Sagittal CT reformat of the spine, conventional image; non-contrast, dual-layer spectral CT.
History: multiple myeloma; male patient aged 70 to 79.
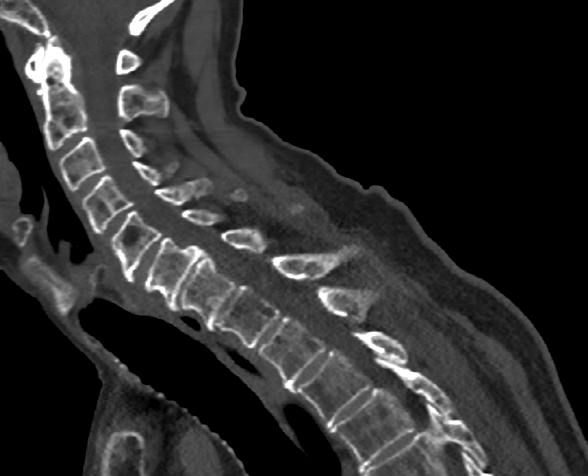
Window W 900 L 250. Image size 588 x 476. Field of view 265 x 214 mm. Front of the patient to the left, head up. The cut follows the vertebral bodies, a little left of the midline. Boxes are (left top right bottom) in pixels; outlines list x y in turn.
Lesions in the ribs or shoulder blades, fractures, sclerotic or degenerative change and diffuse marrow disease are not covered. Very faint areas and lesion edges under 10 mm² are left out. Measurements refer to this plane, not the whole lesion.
Vertebrae in view: C1 to T6.
Levels:
C1: (26 44 140 82); C2: (37 44 168 148); C3: (59 130 147 189); C4: (83 162 177 232); C5: (111 179 210 280); C6: (146 194 242 310); C7: (180 229 264 327); T1: (217 255 339 347); T2: (258 287 369 389); T3: (298 332 407 425); T4: (332 358 453 470); T5: (363 406 485 475); T6: (462 454 493 475)
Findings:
4 mm lytic lesion, at (46 78 53 84). 12 mm lytic lesion, at (52 107 75 127); about 30 HU inside. 4 mm lytic lesion, at (54 130 62 138). Lytic lesion, 11 mm, at (87 196 108 215). Lytic lesion, 5 mm, at (115 201 125 208). 10 mm lytic lesion, at (122 226 142 247); about -30 HU inside. 6 mm lytic lesion, at (232 305 245 317). 6 mm lytic lesion, at (262 308 273 316). Lytic lesion, 7 mm, at (305 338 316 350). 16 mm lytic lesion, outline (315 381 321 384 323 392 331 400 333 410 325 412 319 397 317 395 311 396 308 393 307 389); about 10 HU inside. Lytic lesion, 19 mm, outline (362 418 366 421 360 428 358 437 368 437 371 444 368 451 368 457 366 458 360 454 360 450 355 442 358 439 356 436 349 432 345 427 347 422 353 419); about 30 HU inside. Lytic lesion, 6 mm, at (378 407 388 419). Lytic lesion, partly shown, at (415 464 425 475).
In all, 13 lytic lesions on this image.